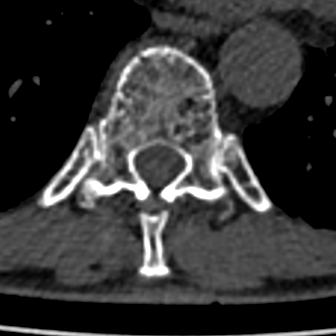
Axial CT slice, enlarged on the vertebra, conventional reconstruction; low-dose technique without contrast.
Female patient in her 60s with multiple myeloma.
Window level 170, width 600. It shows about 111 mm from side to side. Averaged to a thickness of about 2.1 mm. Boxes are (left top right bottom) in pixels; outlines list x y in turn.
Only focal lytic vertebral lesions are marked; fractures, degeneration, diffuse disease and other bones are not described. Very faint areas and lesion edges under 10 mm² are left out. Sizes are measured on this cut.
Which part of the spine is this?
Region: thoracic spine.
Levels in the slice: T9 and T10.
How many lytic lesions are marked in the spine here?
Four lytic lesions.
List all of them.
- 5 mm lytic lesion, at (111 119 119 133).
- 12 mm lytic lesion, outline (127 81 154 90 157 97 155 99 145 97 137 90 130 92 130 97 127 97 123 91 123 86).
- 9 mm lytic lesion, at (141 57 158 80).
- 14 mm lytic lesion, in 2 parts (size of the first), outline (205 116 211 117 205 127 208 137 199 144 193 145 190 150 180 147 182 135 174 132 174 126 186 125 189 128 188 135 191 137 194 135 192 123 194 120) and (177 98 210 115).